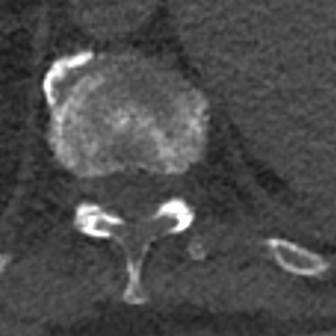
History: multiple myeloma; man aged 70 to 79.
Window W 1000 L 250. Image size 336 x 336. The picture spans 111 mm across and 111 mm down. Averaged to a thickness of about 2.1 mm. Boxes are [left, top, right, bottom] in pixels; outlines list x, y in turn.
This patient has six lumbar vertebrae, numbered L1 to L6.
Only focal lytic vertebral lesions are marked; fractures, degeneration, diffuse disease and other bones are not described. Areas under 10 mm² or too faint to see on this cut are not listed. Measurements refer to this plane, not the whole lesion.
Transverse CT image centered on the spine, standard (polyenergetic) image; low-dose technique without contrast.
Thoracic spine.
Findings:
10 by 7 mm osteolytic lesion, at [112, 133, 134, 161].
In all, one osteolytic lesion on this image.